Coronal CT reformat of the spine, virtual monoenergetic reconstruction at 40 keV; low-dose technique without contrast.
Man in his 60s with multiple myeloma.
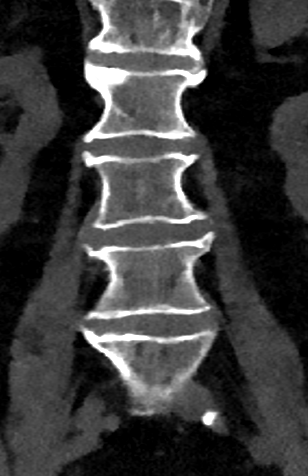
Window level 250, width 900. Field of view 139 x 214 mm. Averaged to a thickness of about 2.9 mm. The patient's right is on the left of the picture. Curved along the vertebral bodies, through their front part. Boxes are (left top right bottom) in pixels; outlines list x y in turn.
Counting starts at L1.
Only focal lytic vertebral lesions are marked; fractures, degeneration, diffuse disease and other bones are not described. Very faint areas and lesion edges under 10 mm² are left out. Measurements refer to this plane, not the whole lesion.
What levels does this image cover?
Vertebrae in view: L1 to L5.
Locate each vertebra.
L1: (88 0 207 59); L2: (84 65 205 140); L3: (84 153 205 228); L4: (88 234 211 318); L5: (84 330 213 411)
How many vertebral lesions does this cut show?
One focal osteolytic lesion.
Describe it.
Focal osteolytic lesion, partly visible, outline (114 0 171 0 179 3 181 20 174 24 177 28 174 42 171 43 171 30 158 10 152 16 152 45 146 46 141 41 138 45 134 44 130 39 134 32 130 27 125 35 119 34 117 27 110 21 110 7).